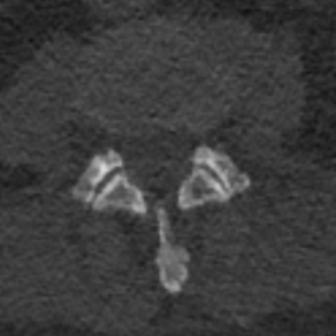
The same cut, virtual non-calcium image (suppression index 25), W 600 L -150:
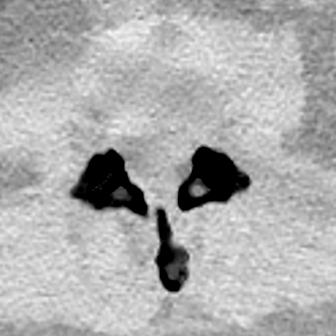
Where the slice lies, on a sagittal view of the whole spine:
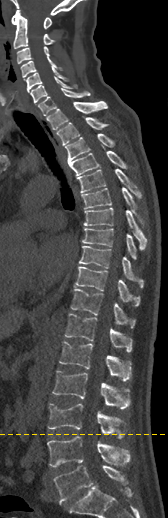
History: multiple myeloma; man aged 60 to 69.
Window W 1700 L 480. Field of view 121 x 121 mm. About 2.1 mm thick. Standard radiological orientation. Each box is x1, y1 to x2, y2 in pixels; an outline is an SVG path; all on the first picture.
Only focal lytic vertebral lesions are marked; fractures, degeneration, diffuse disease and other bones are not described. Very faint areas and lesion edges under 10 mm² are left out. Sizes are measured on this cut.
First image: axial CT slice, enlarged on the vertebra, conventional reconstruction; low-dose, no contrast.
The slice cuts parts of L3 and L4.
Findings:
No lytic lesion is recorded on this cut.